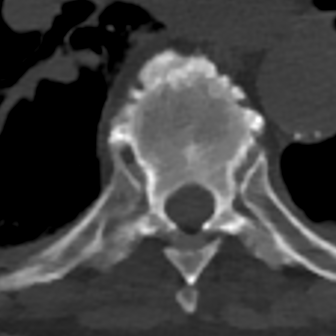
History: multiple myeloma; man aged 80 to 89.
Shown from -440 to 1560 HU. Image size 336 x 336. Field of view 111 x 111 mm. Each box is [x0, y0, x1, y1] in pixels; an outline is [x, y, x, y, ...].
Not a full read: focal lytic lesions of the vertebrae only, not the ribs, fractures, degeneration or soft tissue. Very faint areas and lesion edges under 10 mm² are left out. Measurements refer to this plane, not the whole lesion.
Axial CT of the spine, zoomed in, 40 keV virtual monoenergetic image; low-dose, no contrast.
The slice lies in the thoracic spine.
Vertebra: [96, 51, 286, 266].
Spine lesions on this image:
No lytic lesion is recorded on this cut.